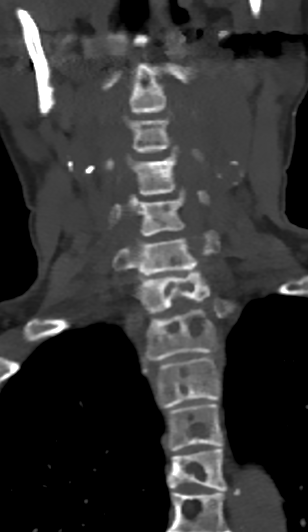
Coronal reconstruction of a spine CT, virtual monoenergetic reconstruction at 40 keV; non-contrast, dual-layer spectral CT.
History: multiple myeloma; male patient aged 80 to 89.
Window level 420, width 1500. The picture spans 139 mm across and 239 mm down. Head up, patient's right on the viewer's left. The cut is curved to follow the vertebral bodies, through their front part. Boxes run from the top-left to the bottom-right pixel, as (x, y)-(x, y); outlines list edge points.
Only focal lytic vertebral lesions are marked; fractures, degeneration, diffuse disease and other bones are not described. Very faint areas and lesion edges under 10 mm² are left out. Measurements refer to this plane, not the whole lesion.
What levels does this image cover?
Vertebrae in view: C2 to T5.
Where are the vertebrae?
C2: (129, 67)-(187, 112); C3: (130, 121)-(169, 151); C4: (108, 157)-(174, 195); C5: (110, 192)-(207, 235); C6: (112, 233)-(220, 274); C7: (137, 272)-(209, 311); T1: (145, 310)-(216, 359); T2: (156, 358)-(221, 407); T3: (168, 405)-(222, 450); T4: (168, 450)-(226, 490); T5: (167, 493)-(230, 531)
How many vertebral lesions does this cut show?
Ten focal lytic lesions.
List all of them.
- Focal lytic lesion, 0.6 x 0.5 cm, at (140, 76)-(150, 88).
- Focal lytic lesion, 0.5 x 0.3 cm, at (171, 258)-(180, 264).
- Focal lytic lesion, 1.4 x 0.6 cm, at (164, 282)-(194, 295).
- Focal lytic lesion, 0.7 x 0.5 cm, at (166, 322)-(178, 333).
- Focal lytic lesion, 1.0 x 0.8 cm, at (188, 316)-(204, 337).
- Focal lytic lesion, 0.5 x 0.4 cm, at (179, 368)-(187, 376).
- Focal lytic lesion, 0.5 x 0.4 cm, at (179, 385)-(187, 393).
- Focal lytic lesion, 1.2 x 0.8 cm, at (186, 422)-(211, 438).
- Focal lytic lesion, 1.1 x 0.7 cm, at (185, 461)-(206, 480).
- Focal lytic lesion, 1.0 x 0.9 cm, at (182, 499)-(202, 521).